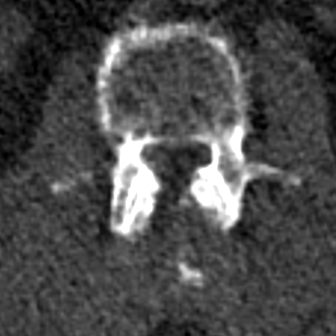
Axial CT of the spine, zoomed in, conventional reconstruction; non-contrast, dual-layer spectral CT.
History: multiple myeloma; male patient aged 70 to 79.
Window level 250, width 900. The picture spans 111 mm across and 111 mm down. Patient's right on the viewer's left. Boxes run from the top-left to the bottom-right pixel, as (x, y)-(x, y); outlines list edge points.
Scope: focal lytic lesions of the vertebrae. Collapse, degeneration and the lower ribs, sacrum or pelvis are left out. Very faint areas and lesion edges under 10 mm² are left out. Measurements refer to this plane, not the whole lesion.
Region: lumbar spine.
Spine lesions on this image:
- 9 x 6 mm osteolytic lesion, outline (122, 90) (139, 100) (140, 104) (137, 109) (127, 113) (117, 103) (117, 94); mean about -20 HU.
- 6 x 3 mm osteolytic lesion, at (191, 95)-(201, 111).